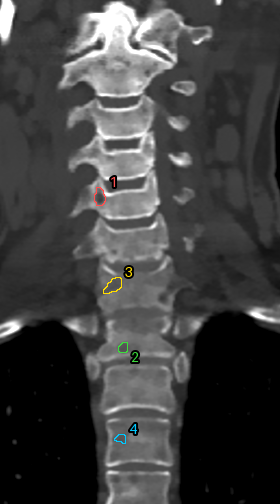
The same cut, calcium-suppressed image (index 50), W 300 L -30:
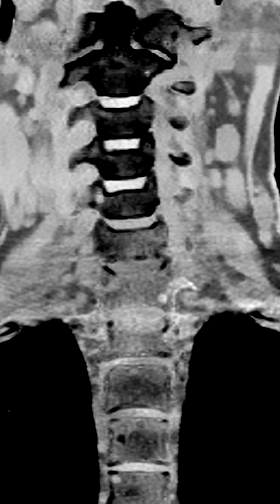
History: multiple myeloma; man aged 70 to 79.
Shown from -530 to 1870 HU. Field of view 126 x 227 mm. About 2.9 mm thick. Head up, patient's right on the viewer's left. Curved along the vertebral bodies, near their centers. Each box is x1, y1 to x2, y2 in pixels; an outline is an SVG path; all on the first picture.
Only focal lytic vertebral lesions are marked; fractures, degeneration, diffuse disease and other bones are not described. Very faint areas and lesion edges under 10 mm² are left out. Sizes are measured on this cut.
Top picture: coronal CT reformat of the spine, 40 keV virtual monoenergetic image; non-contrast, dual-layer spectral CT.
Levels shown: C1 to T4.
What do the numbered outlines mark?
1. 8 x 4 mm osteolytic lesion, at x1=95 y1=188 x2=104 y2=204.
2. 5 x 3 mm osteolytic lesion, at x1=119 y1=343 x2=126 y2=351.
3. 10 x 5 mm osteolytic lesion, at x1=104 y1=278 x2=120 y2=292.
4. 4 x 3 mm osteolytic lesion, at x1=115 y1=435 x2=124 y2=442.